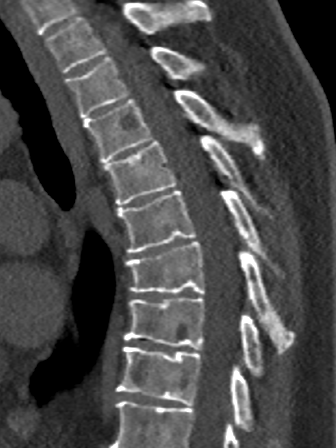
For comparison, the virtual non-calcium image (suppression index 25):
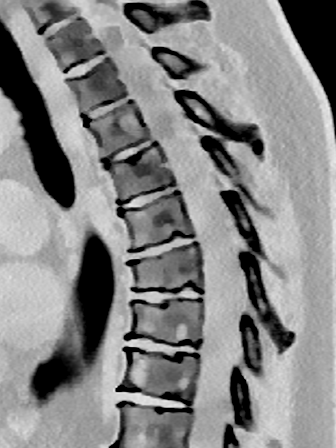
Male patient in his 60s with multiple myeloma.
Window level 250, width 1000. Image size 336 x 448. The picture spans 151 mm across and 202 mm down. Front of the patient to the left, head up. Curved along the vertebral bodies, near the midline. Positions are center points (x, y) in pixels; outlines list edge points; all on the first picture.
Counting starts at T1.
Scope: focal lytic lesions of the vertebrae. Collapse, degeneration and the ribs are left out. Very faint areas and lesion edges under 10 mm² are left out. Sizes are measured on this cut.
Top picture: sagittal reconstruction of a spine CT, standard (polyenergetic) image; non-contrast, dual-layer spectral CT.
Vertebrae in view: T1 to T10.
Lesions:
9 x 7 mm osteolytic lesion, at center (129, 122). 7 x 5 mm osteolytic lesion, at center (181, 331). 12 x 7 mm osteolytic lesion, at center (139, 369).
Total: three osteolytic lesions. The largest measures 12 x 7 mm.